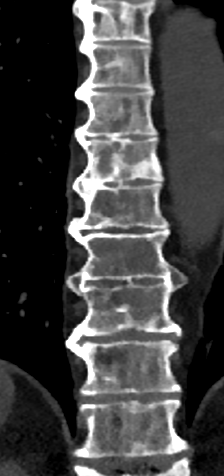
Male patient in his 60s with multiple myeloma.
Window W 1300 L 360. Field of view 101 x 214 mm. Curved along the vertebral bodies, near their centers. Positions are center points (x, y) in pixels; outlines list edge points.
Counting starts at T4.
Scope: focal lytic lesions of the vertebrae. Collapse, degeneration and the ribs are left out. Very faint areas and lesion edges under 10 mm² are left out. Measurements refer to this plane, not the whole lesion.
Coronal reconstruction of a spine CT, virtual monoenergetic reconstruction at 40 keV; non-contrast, dual-layer spectral CT.
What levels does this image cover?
Levels shown: T4 to L1.
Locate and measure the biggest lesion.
3.2 x 1.7 cm focal lytic lesion, outline (95, 238) (104, 241) (110, 239) (112, 243) (123, 239) (130, 241) (134, 239) (141, 242) (143, 248) (146, 240) (152, 246) (154, 267) (151, 271) (143, 269) (141, 273) (139, 270) (136, 273) (134, 269) (128, 274) (123, 262) (122, 274) (115, 275) (114, 269) (121, 259) (118, 252) (115, 251) (112, 254) (110, 251) (106, 251) (102, 257) (97, 256) (92, 251) (89, 242) (94, 241).
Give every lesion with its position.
0.6 x 0.4 cm focal lytic lesion, at center (97, 18).
0.9 x 0.4 cm focal lytic lesion, at center (118, 23).
1.2 x 0.5 cm focal lytic lesion, at center (138, 21).
0.5 x 0.3 cm focal lytic lesion, at center (105, 73).
0.8 x 0.2 cm focal lytic lesion, at center (141, 69).
0.7 x 0.5 cm focal lytic lesion, in 2 parts (size of the first), center (115, 125) and center (99, 124).
1.3 x 0.5 cm focal lytic lesion, at center (106, 158).
1.4 x 1.1 cm focal lytic lesion, in 3 parts (size of the first), center (105, 204), center (127, 197) and center (95, 220).
3.2 x 1.7 cm focal lytic lesion, outline (95, 238) (104, 241) (110, 239) (112, 243) (123, 239) (130, 241) (134, 239) (141, 242) (143, 248) (146, 240) (152, 246) (154, 267) (151, 271) (143, 269) (141, 273) (139, 270) (136, 273) (134, 269) (128, 274) (123, 262) (122, 274) (115, 275) (114, 269) (121, 259) (118, 252) (115, 251) (112, 254) (110, 251) (106, 251) (102, 257) (97, 256) (92, 251) (89, 242) (94, 241).
1.7 x 1.3 cm focal lytic lesion, at center (126, 303).
0.9 x 0.6 cm focal lytic lesion, at center (103, 355).